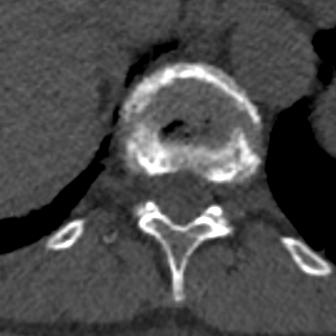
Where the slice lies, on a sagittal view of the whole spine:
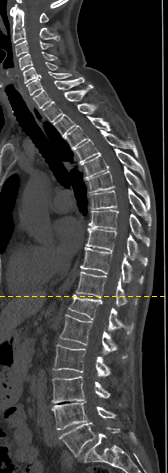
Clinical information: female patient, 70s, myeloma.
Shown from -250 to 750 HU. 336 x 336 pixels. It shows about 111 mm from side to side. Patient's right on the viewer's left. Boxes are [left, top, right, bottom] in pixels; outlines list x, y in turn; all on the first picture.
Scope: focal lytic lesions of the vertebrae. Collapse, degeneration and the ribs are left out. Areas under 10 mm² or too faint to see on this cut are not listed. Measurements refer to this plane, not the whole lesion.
First image: spine CT, axial close-up, standard (polyenergetic) image; unenhanced low-dose dual-energy scan.
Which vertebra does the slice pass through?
The slice cuts parts of T11 and T12.
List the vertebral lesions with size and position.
No lytic lesion was outlined on this cut.